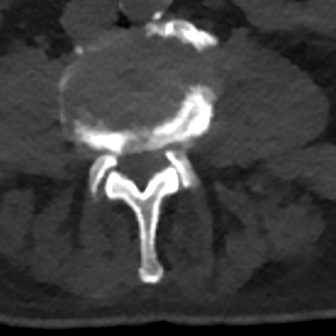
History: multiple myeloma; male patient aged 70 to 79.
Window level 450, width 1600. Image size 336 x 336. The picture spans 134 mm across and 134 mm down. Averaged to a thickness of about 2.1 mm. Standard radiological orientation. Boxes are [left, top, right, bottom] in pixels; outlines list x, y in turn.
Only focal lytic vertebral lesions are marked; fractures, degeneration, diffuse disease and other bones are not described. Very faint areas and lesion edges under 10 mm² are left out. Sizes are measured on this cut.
Spine CT, axial close-up, 40 keV virtual monoenergetic image; non-contrast, dual-layer spectral CT.
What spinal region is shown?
Lumbar spine.
The slice cuts parts of L3 and L4.
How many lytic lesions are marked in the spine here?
No focal lytic lesion is marked on this image.